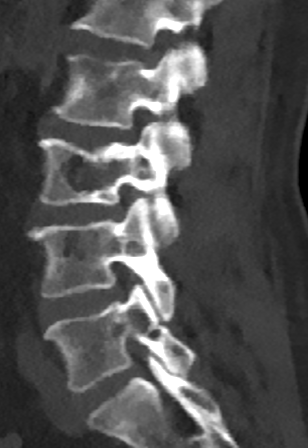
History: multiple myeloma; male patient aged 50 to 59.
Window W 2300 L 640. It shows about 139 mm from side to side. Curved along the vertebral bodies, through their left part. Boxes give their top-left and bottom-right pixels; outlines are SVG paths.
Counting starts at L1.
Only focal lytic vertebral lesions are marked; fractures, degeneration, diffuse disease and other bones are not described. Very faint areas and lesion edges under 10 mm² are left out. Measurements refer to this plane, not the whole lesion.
Sagittal CT reformat of the spine, 40 keV virtual monoenergetic image; low-dose, no contrast.
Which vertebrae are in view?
Levels shown: L1 to L5.
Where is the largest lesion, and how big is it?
30 mm lytic lesion, in 2 parts (size of the first), outline M72 155L80 156L83 162L90 163L97 169H107V166L101 164L111 161L127 165L123 168L125 171L116 176L113 182L86 193L85 190L76 191L72 188L67 177L61 173L60 166L62 164L68 165V160Z and x1=139 y1=159 x2=147 y2=166.
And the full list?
30 mm lytic lesion, in 2 parts (size of the first), outline M72 155L80 156L83 162L90 163L97 169H107V166L101 164L111 161L127 165L123 168L125 171L116 176L113 182L86 193L85 190L76 191L72 188L67 177L61 173L60 166L62 164L68 165V160Z and x1=139 y1=159 x2=147 y2=166.
14 mm lytic lesion, at x1=63 y1=231 x2=85 y2=260.
10 mm lytic lesion, in 2 parts (size of the first), x1=133 y1=313 x2=147 y2=331 and x1=114 y1=325 x2=123 y2=333.